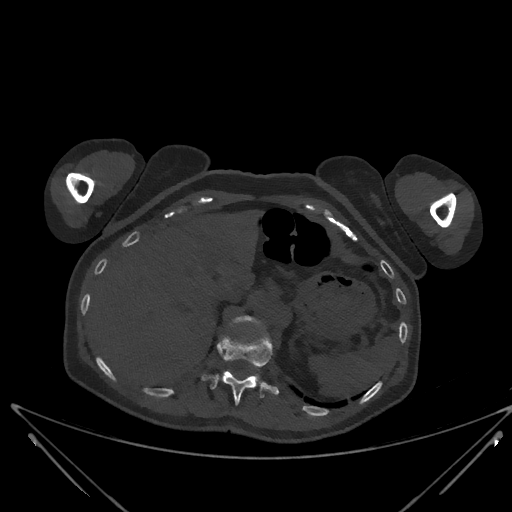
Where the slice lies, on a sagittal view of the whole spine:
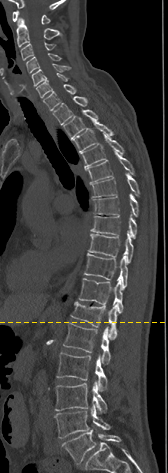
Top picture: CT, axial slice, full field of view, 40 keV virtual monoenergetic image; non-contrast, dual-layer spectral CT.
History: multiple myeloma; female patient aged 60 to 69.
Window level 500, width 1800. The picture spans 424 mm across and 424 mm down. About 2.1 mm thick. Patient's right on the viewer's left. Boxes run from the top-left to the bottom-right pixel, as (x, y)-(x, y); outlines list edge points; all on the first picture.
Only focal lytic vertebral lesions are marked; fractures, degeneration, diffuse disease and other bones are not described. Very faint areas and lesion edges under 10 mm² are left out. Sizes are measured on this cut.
This is T12.
The vertebra's cross-section is at (202, 339)-(278, 403).
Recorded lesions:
No focal lytic lesion is marked on this image.